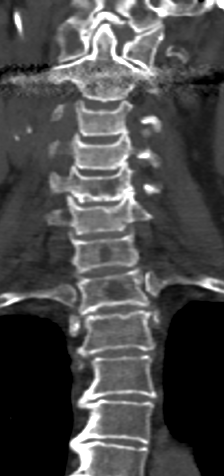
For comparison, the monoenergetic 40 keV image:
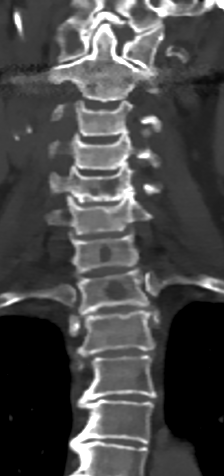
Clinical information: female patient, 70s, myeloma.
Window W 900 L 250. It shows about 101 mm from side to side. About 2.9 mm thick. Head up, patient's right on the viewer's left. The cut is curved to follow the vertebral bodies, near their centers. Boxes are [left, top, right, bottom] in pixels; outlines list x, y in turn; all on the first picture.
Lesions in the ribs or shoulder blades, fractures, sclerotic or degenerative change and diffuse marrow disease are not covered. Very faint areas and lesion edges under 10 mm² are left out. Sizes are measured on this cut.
First image: coronal CT reformat of the spine, conventional reconstruction; non-contrast, dual-layer spectral CT.
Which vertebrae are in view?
Levels shown: C1 to T5.
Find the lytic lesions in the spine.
Osteolytic lesion, 1.0 x 0.7 cm, at [65, 31, 79, 52].
Osteolytic lesion, 0.9 x 0.7 cm, at [100, 178, 118, 194].
Osteolytic lesion, 0.7 x 0.5 cm, at [100, 245, 110, 260].
Osteolytic lesion, 1.0 x 0.7 cm, at [105, 282, 127, 298].
Osteolytic lesion, 0.6 x 0.3 cm, at [136, 372, 144, 381].
Osteolytic lesion, partly visible, at [128, 469, 138, 475].